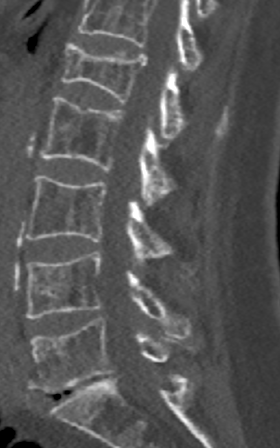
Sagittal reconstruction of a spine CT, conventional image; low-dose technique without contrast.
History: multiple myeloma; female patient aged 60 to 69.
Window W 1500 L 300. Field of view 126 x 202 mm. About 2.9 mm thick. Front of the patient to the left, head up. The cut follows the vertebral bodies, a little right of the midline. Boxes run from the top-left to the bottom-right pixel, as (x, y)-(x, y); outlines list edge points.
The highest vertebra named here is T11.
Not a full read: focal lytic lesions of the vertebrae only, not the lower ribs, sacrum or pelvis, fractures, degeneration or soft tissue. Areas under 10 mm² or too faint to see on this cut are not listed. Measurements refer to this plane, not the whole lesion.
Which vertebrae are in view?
The image shows T11 to L5.
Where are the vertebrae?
T11: (195, 0)-(216, 16)
T12: (78, 0)-(201, 70)
L1: (61, 43)-(228, 138)
L2: (39, 97)-(174, 204)
L3: (24, 176)-(171, 257)
L4: (26, 252)-(192, 337)
L5: (28, 318)-(168, 392)
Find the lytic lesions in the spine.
- Lytic lesion, partly visible, seen as 3 separate areas, (119, 0)-(142, 25), (87, 14)-(103, 30) and (96, 0)-(112, 12).
- Lytic lesion, 6 x 5 mm, at (83, 62)-(94, 74).
- Lytic lesion, 17 x 11 mm, seen as 4 separate areas, of which the first was measured, outline (90, 118) (97, 120) (97, 141) (95, 143) (95, 151) (94, 153) (81, 153) (79, 152) (78, 147) (72, 148) (72, 140) (80, 133) (83, 122), (100, 128)-(111, 162), (57, 106)-(72, 123) and (54, 137)-(62, 151).
- Lytic lesion, 24 x 15 mm, outline (47, 183) (55, 186) (58, 193) (45, 204) (45, 209) (48, 210) (50, 204) (62, 205) (66, 202) (69, 206) (64, 215) (64, 223) (66, 226) (63, 229) (50, 229) (40, 233) (33, 233) (35, 217) (39, 210) (39, 200) (42, 197) (46, 198) (48, 196) (46, 194).
- Lytic lesion, 20 x 6 mm, seen as 3 separate areas, of which the first was measured, outline (89, 260) (95, 265) (93, 276) (97, 279) (97, 284) (92, 291) (92, 305) (87, 304) (89, 302) (87, 299) (87, 286) (85, 284) (85, 271) (83, 269), outline (74, 265) (76, 265) (79, 270) (77, 274) (77, 291) (79, 293) (77, 301) (79, 304) (72, 305) (65, 302) (60, 306) (54, 306) (52, 304) (53, 302) (67, 297) (67, 294) (74, 284) (74, 276) (72, 274) (72, 266) and (35, 298)-(47, 309).
- Lytic lesion, 12 x 8 mm, at (39, 351)-(60, 377).
- Lytic lesion, 16 x 9 mm, outline (92, 326) (99, 332) (99, 350) (94, 360) (89, 358) (80, 339) (81, 334) (88, 331).